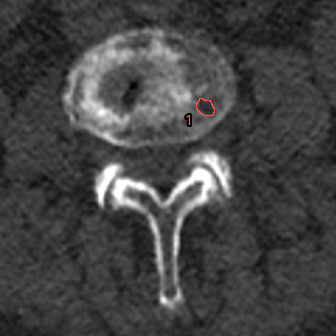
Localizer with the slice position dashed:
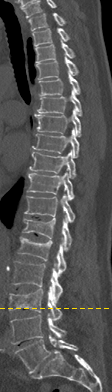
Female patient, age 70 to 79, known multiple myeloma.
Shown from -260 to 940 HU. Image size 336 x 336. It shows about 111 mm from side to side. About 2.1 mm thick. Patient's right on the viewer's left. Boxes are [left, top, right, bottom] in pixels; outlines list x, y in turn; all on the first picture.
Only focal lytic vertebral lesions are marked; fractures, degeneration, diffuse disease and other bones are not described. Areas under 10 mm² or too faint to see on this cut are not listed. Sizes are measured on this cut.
First image: axial CT of the spine, zoomed in, conventional reconstruction; low-dose, no contrast.
Levels in the slice: L3 and L4.
L3 lies at [65, 28, 235, 308].
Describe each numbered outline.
1. Lytic lesion, 6 mm, at [197, 99, 213, 114].